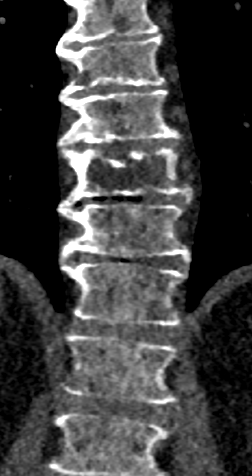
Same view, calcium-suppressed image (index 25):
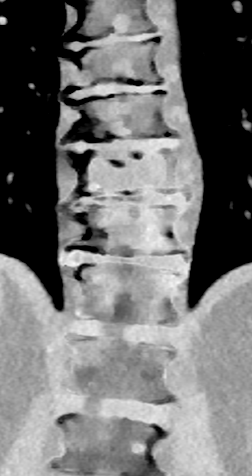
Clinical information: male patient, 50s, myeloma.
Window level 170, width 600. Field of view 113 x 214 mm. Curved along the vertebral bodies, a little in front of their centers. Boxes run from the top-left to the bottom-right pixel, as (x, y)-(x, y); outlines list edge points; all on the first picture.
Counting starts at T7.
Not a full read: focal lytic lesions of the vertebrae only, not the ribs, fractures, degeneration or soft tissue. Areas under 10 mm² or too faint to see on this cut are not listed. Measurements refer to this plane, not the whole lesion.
First image: spine CT, coronal reformat, conventional image; unenhanced low-dose dual-energy scan.
Levels shown: T7 to L2.
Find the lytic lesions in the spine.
0.9 x 0.8 cm focal lytic lesion, in 2 parts (size of the first), (112, 14)-(130, 32) and (104, 0)-(113, 8); attenuation near 40 HU.
0.8 x 0.6 cm focal lytic lesion, at (75, 70)-(91, 85); attenuation near 40 HU.
0.9 x 0.5 cm focal lytic lesion, at (109, 102)-(128, 113).
0.7 x 0.4 cm focal lytic lesion, at (116, 127)-(131, 136).
3.6 x 1.6 cm focal lytic lesion, outline (149, 154) (162, 156) (165, 160) (165, 179) (159, 185) (106, 191) (98, 184) (91, 183) (88, 177) (88, 166) (95, 158) (113, 168) (122, 169) (127, 165) (119, 156) (125, 155) (140, 161); attenuation near 0 HU.
0.5 x 0.3 cm focal lytic lesion, at (105, 211)-(111, 220).
0.8 x 0.3 cm focal lytic lesion, at (106, 287)-(113, 303).
0.7 x 0.3 cm focal lytic lesion, at (157, 275)-(163, 289).
0.5 x 0.3 cm focal lytic lesion, at (58, 445)-(64, 455).
0.7 x 0.5 cm focal lytic lesion, at (132, 442)-(146, 453).